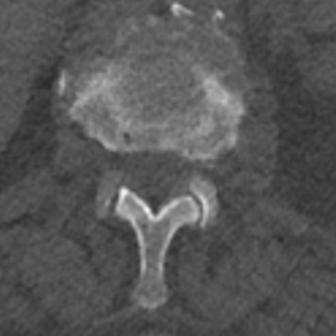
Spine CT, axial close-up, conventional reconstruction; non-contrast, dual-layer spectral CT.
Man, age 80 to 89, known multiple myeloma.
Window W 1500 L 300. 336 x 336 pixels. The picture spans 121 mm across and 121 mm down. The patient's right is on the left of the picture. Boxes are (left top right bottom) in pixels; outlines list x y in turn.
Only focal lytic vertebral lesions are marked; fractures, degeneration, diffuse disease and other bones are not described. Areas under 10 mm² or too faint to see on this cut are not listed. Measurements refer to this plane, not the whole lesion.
Region: lumbar spine.
The vertebra's cross-section is at (68 71 243 308).
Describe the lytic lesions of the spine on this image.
No focal lytic lesion is marked on this image.